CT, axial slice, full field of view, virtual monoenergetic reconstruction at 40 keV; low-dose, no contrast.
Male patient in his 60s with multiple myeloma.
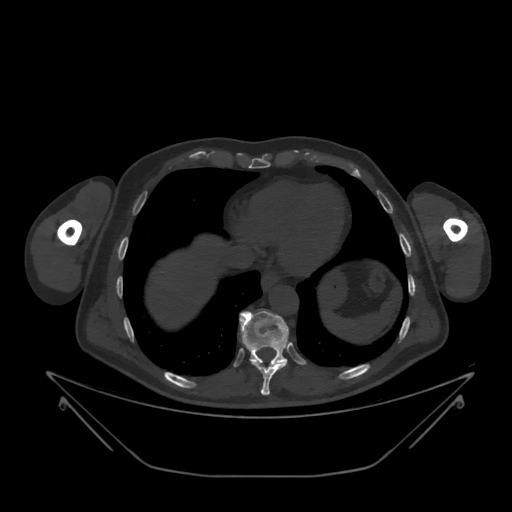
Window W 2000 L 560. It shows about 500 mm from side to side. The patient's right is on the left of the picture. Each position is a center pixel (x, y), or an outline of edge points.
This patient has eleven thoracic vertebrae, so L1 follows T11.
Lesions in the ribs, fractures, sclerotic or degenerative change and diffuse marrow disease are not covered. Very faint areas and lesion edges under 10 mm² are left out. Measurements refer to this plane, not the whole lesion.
Region: thoracic spine.
Levels in the slice: T10 and T11.
Lesions:
No lytic lesion was outlined on this cut.